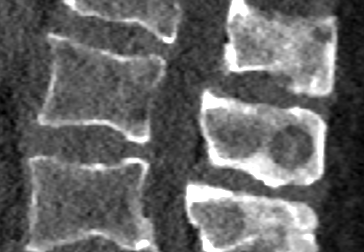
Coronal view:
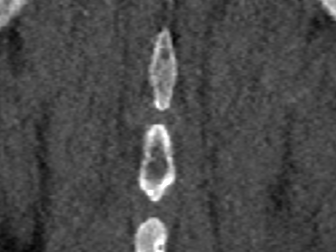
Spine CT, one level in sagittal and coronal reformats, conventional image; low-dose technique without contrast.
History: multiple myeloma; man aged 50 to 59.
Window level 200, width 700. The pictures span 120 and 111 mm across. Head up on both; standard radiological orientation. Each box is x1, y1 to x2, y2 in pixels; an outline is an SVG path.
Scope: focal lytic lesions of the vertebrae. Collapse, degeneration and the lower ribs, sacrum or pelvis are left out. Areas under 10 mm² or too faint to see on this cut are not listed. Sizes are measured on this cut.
Lumbar spine.
The pictures are centered on L2. Neighbors in view: L1 and L3.
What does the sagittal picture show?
| Label | Size on this cut | Position |
|---|---|---|
| focal osteolytic lesion | 13 mm, mean about 60 HU | outline M288 126L308 134L312 141L311 154L304 162L297 161L299 140L295 135L286 132Z |
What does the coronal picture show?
| Label | Size on this cut | Position |
|---|---|---|
| focal osteolytic lesion | 10 mm, mean about 50 HU | x1=148 y1=147 x2=166 y2=178 |
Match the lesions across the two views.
Sagittal x1=286 y1=126 x2=312 y2=162 matches coronal x1=148 y1=147 x2=166 y2=178; AP 9 mm, transverse 6 mm, craniocaudal 12 mm.